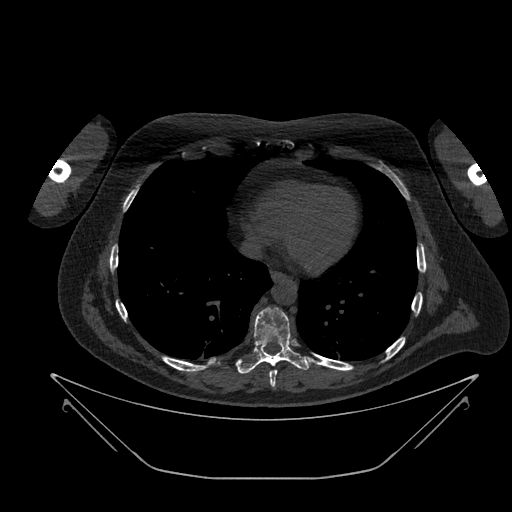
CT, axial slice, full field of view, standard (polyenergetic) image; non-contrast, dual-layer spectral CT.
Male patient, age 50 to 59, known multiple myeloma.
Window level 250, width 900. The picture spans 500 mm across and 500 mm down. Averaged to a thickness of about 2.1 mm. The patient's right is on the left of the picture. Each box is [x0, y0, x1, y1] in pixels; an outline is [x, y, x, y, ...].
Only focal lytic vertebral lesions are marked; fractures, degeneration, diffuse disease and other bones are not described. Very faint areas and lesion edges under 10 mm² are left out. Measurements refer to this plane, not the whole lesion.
The slice lies in the thoracic spine.
Spine lesions on this image:
- 7 by 5 mm lytic lesion, at [255, 335, 260, 340].
- 15 by 10 mm lytic lesion, in 3 parts (size of the first), [274, 314, 286, 326], [262, 313, 271, 323] and [257, 324, 262, 328]; attenuation near 50 HU.
- 9 by 8 mm lytic lesion, in 2 parts (size of the first), [279, 329, 286, 337] and [272, 336, 277, 341]; attenuation near 80 HU.